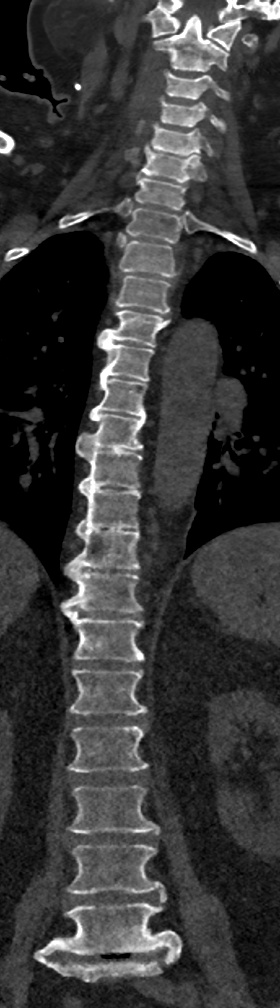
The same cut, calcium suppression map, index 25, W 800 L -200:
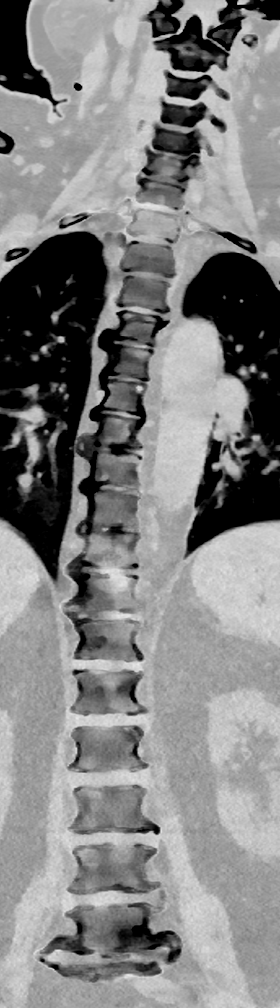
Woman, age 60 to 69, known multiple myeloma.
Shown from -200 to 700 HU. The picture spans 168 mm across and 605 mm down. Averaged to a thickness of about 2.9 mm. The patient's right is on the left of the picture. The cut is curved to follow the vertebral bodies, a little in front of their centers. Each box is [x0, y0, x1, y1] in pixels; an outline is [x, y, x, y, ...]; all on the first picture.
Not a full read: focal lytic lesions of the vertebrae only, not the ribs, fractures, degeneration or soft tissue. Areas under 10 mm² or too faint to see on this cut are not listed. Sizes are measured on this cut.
First image: coronal CT reformat of the spine, conventional image; non-contrast, dual-layer spectral CT.
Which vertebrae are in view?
Vertebrae in view: C1 to L5.
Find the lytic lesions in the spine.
7 mm focal osteolytic lesion, at [201, 51, 210, 59].
11 mm focal osteolytic lesion, at [160, 218, 176, 230]; mean about 80 HU.
11 mm focal osteolytic lesion, at [89, 536, 103, 553]; mean about 20 HU.